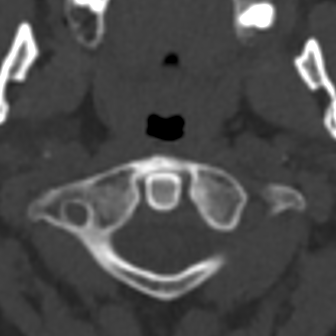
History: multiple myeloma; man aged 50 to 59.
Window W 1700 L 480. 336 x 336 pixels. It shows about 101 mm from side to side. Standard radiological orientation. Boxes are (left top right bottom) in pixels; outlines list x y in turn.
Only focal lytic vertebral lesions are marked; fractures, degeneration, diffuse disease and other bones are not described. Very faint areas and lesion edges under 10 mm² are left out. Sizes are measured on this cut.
Axial CT of the spine, zoomed in, standard (polyenergetic) image; low-dose, no contrast.
Levels in the slice: C1 and C2.
C1 lies at (28 154 304 299).
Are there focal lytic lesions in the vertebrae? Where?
No focal lytic lesion is marked on this image.